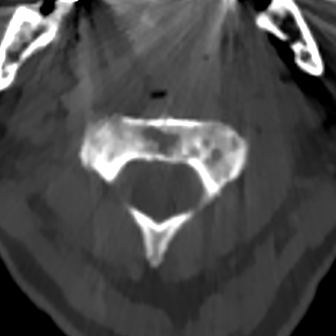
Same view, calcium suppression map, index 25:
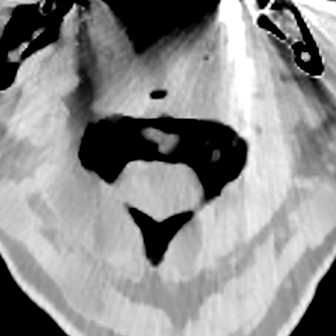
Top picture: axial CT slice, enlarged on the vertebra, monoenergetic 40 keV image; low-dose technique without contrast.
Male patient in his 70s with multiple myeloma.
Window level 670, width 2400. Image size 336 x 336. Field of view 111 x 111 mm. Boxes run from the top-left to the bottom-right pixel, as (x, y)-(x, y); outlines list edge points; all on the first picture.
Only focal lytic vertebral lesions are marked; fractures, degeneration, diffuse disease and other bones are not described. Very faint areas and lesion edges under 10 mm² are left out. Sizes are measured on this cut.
The slice passes through C2.
The vertebra's cross-section is at (87, 116)-(243, 266).
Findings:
12 by 7 mm lytic lesion, outline (146, 128) (155, 128) (162, 134) (176, 134) (178, 138) (165, 151) (160, 151) (158, 144) (144, 135).
Summary: one lytic lesion.